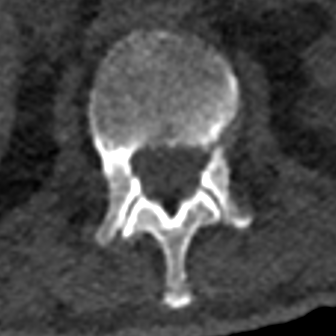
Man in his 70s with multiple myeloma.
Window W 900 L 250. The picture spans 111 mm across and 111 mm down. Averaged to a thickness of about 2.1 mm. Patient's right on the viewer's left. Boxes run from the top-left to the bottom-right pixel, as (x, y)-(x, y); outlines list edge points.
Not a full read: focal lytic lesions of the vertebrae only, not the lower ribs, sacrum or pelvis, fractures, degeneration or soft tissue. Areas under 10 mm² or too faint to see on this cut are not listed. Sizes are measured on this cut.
Axial CT slice, enlarged on the vertebra, standard (polyenergetic) image; non-contrast, dual-layer spectral CT.
Lumbar spine.
Levels in the slice: L1 and L2.
Lesions:
No focal lytic lesion is marked on this image.